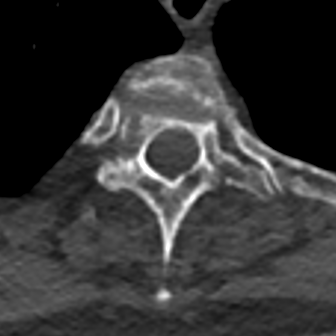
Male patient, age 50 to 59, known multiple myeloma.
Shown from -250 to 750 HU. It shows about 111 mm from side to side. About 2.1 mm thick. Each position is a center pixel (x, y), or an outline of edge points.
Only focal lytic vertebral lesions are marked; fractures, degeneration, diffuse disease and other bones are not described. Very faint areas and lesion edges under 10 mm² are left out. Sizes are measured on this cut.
Axial CT of the spine, zoomed in, conventional reconstruction; unenhanced low-dose dual-energy scan.
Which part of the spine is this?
Region: thoracic spine.
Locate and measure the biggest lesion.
Lytic lesion, 20 mm, seen as 2 separate areas, of which the first was measured, outline (200, 46) (213, 48) (219, 65) (230, 79) (230, 86) (226, 86) (220, 80) (206, 57) (181, 52) (183, 49) (197, 49) and outline (141, 58) (147, 59) (142, 68) (150, 70) (152, 74) (145, 75) (140, 70) (135, 72) (129, 80) (123, 80) (122, 74).
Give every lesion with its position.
Lytic lesion, 20 mm, seen as 2 separate areas, of which the first was measured, outline (200, 46) (213, 48) (219, 65) (230, 79) (230, 86) (226, 86) (220, 80) (206, 57) (181, 52) (183, 49) (197, 49) and outline (141, 58) (147, 59) (142, 68) (150, 70) (152, 74) (145, 75) (140, 70) (135, 72) (129, 80) (123, 80) (122, 74).
Lytic lesion, 14 mm, at center (129, 134).